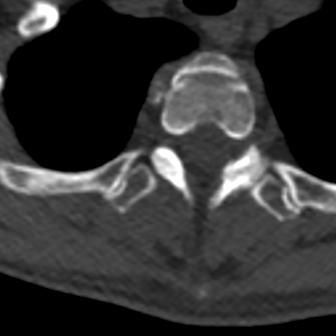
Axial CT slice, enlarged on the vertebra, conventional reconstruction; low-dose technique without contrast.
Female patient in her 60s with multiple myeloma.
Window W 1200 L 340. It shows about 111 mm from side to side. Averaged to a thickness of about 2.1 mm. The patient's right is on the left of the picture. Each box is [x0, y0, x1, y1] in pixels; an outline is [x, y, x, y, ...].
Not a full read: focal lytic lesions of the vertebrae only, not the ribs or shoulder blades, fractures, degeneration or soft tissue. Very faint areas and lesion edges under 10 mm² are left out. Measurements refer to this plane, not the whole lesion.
Region: thoracic spine.
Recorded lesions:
No lytic lesion is recorded on this cut.